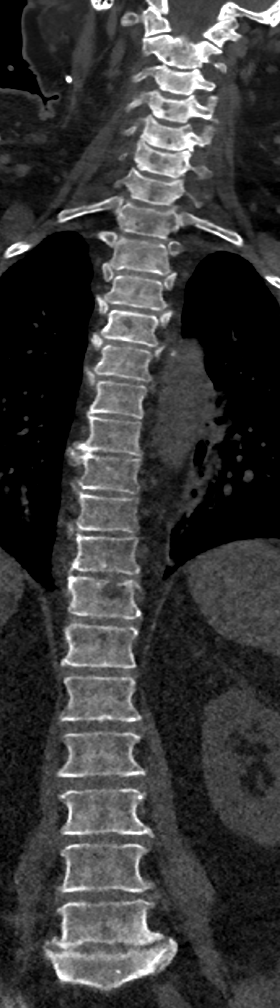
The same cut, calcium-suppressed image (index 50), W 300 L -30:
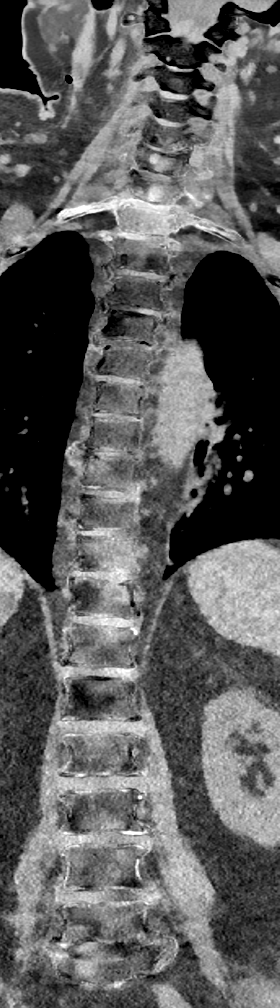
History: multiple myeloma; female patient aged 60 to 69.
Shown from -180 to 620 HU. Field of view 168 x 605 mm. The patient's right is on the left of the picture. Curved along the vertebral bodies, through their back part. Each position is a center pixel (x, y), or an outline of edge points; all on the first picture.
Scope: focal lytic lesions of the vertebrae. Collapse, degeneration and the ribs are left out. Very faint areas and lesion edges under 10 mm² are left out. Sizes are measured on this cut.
First image: coronal reconstruction of a spine CT, standard (polyenergetic) image; low-dose technique without contrast.
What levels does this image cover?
Vertebrae in view: C1 to L5.
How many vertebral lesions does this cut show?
Ten lytic lesions.
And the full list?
5 x 4 mm lytic lesion, at center (165, 106).
7 x 6 mm lytic lesion, at center (154, 158).
11 x 6 mm lytic lesion, at center (154, 193).
8 x 5 mm lytic lesion, at center (171, 221).
7 x 5 mm lytic lesion, at center (127, 323).
6 x 4 mm lytic lesion, at center (130, 472).
9 x 5 mm lytic lesion, at center (127, 547).
16 x 12 mm lytic lesion, at center (113, 590).
5 x 4 mm lytic lesion, at center (78, 753).
11 x 7 mm lytic lesion, at center (121, 744).